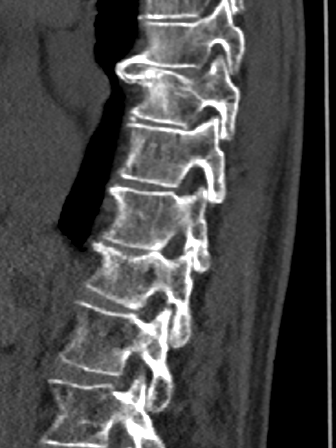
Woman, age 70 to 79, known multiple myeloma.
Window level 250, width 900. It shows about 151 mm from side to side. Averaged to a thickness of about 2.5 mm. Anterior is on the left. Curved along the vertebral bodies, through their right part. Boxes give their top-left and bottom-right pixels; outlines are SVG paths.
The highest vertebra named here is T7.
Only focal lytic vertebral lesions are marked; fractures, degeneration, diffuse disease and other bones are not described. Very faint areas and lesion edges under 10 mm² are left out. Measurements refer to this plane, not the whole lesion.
Sagittal reconstruction of a spine CT, standard (polyenergetic) image; low-dose, no contrast.
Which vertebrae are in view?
Levels shown: T7 to L2.
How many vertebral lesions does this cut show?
Seven focal osteolytic lesions.
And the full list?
10 mm focal osteolytic lesion, at x1=180 y1=54 x2=200 y2=62.
7 mm focal osteolytic lesion, at x1=181 y1=103 x2=194 y2=115.
7 mm focal osteolytic lesion, at x1=193 y1=146 x2=206 y2=154.
7 mm focal osteolytic lesion, at x1=145 y1=268 x2=154 y2=282.
12 mm focal osteolytic lesion, at x1=106 y1=323 x2=129 y2=348.
6 mm focal osteolytic lesion, at x1=60 y1=386 x2=67 y2=398.
10 mm focal osteolytic lesion, in 2 parts (size of the first), x1=86 y1=404 x2=103 y2=421 and x1=86 y1=426 x2=98 y2=434.